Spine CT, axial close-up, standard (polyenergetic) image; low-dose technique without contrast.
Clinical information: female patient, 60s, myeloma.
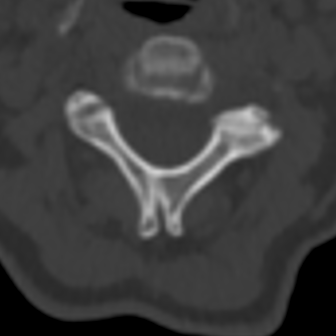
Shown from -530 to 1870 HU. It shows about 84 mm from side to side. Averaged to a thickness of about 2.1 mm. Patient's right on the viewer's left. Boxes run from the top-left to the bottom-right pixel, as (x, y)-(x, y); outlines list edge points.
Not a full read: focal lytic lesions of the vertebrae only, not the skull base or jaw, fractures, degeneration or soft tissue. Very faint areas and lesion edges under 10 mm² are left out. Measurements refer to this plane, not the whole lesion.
The slice cuts parts of C2 and C3.
The vertebra's cross-section is at (68, 37)-(278, 239).
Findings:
No focal lytic lesion is marked on this image.